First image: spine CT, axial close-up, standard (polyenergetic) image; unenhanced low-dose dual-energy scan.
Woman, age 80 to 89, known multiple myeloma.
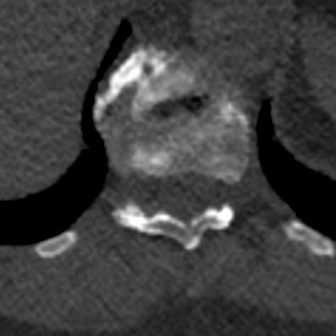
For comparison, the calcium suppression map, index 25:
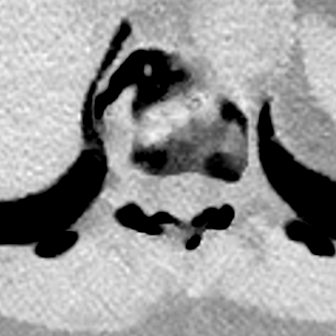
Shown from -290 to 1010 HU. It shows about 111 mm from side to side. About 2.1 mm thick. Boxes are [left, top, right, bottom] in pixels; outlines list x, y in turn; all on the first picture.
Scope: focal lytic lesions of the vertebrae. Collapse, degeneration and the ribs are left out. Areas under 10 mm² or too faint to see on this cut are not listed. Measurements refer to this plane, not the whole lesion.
The slice lies in the thoracic spine.
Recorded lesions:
No focal lytic lesion is marked on this image.